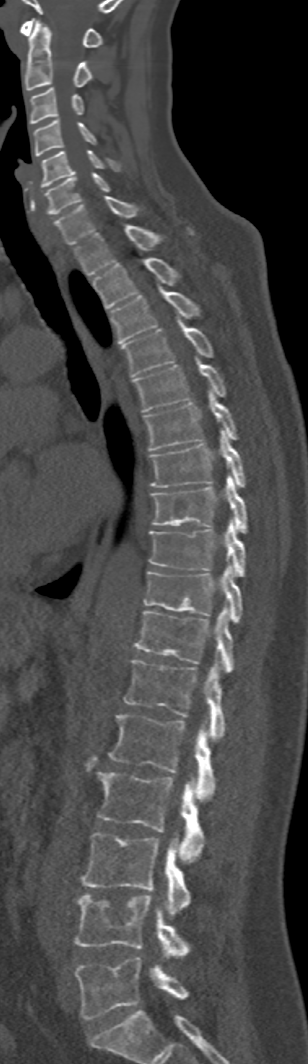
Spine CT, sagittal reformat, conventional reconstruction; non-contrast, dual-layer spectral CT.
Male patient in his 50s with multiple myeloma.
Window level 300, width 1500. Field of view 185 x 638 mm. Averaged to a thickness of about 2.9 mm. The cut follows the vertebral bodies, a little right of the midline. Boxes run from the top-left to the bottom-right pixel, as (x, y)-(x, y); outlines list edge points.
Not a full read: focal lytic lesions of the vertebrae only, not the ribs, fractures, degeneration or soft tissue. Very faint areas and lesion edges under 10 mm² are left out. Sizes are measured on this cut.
The image shows C1 to L5.
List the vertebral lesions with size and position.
| Label | Size on this cut | Position |
|---|---|---|
| focal osteolytic lesion | 9 by 3 mm | (33, 54)-(46, 60) |
| focal osteolytic lesion | 12 by 9 mm | (79, 236)-(97, 251) |
| focal osteolytic lesion | 12 by 8 mm | (174, 498)-(187, 516) |
| focal osteolytic lesion | 6 by 4 mm | (86, 992)-(92, 1001) |